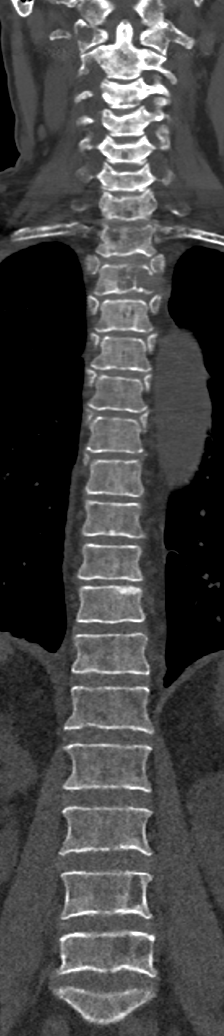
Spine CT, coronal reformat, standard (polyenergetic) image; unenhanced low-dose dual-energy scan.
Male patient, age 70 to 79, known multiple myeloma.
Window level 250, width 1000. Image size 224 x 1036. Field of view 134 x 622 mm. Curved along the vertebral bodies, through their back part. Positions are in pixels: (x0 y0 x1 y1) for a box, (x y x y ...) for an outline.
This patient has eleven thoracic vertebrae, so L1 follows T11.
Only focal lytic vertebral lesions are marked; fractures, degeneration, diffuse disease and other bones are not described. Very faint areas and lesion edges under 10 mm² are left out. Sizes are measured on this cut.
Levels shown: C1 to L5.
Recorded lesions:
Lytic lesion, 11 x 9 mm, at (78 27 93 42); attenuation near 50 HU.
Lytic lesion, 4 x 3 mm, at (122 153 127 157).
Lytic lesion, 6 x 5 mm, at (110 232 119 240).
Lytic lesion, 16 x 12 mm, at (127 269 150 289); attenuation near 90 HU.
Lytic lesion, 17 x 8 mm, at (130 876 142 904); attenuation near 30 HU.
Lytic lesion, 14 x 11 mm, at (112 937 130 955); attenuation near 50 HU.
Lytic lesion, 10 x 8 mm, at (136 942 148 956); attenuation near 50 HU.